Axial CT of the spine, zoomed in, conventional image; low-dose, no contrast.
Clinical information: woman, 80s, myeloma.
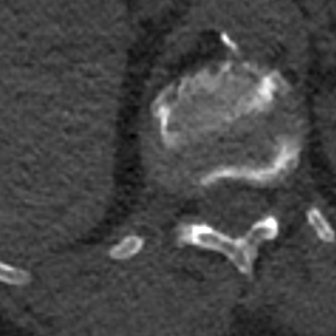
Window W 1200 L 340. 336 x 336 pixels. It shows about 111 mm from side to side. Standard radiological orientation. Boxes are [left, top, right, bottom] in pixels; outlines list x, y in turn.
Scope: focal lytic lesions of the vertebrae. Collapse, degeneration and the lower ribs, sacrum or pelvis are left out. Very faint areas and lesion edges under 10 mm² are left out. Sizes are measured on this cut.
Thoracic and lumbar spine.
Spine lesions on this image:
No lytic lesion was outlined on this cut.